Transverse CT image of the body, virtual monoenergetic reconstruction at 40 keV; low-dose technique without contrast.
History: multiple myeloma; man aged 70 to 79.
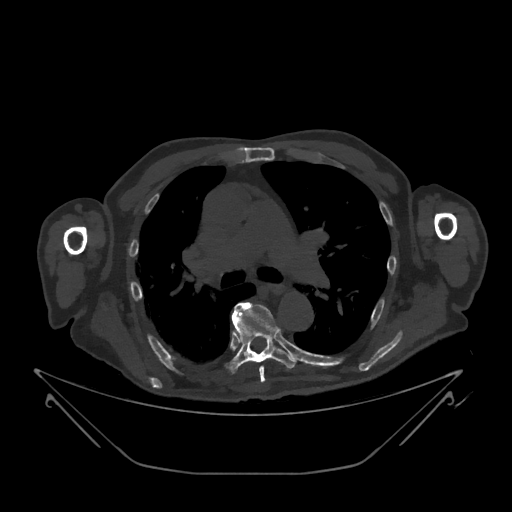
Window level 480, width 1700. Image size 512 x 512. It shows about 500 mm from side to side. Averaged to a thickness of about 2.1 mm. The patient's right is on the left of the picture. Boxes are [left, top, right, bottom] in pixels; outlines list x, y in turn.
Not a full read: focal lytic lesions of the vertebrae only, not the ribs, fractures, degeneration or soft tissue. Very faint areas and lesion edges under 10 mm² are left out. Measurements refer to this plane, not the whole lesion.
Region: thoracic spine.
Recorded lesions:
No lytic lesion is recorded on this cut.